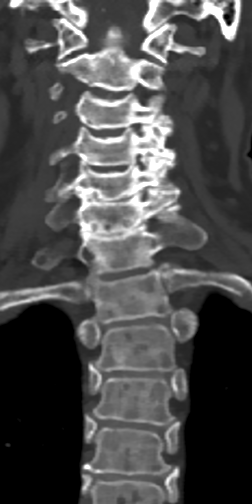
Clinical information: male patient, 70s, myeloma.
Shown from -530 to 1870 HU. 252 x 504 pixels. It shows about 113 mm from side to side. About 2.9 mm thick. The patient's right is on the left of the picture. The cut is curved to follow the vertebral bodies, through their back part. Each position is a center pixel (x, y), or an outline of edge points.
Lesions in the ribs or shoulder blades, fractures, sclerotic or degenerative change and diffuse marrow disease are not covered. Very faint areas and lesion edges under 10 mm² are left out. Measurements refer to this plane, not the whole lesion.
Coronal reconstruction of a spine CT, virtual monoenergetic reconstruction at 40 keV; non-contrast, dual-layer spectral CT.
Vertebrae in view: C1 to T5.
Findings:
[{"label": "osteolytic lesion", "size": "6 x 3 mm", "location": "center (87, 254)"},
{"label": "osteolytic lesion", "size": "partly shown", "location": "center (120, 499)"},
{"label": "osteolytic lesion", "size": "partly shown", "location": "center (137, 497)"}]